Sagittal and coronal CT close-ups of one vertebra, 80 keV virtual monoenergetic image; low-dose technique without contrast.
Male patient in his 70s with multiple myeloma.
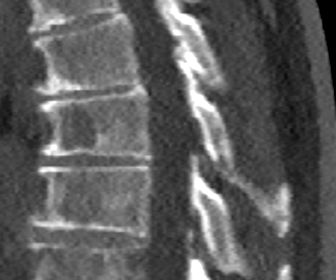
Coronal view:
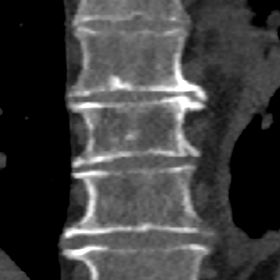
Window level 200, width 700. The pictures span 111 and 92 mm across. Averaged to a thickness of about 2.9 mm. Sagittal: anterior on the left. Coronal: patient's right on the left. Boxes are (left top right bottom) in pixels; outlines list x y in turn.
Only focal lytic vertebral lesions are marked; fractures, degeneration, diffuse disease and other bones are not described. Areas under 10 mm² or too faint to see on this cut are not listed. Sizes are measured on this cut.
Thoracic spine.
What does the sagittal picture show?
- Lytic lesion, 15 x 11 mm, outline (74 106 85 111 91 119 94 130 94 144 91 147 74 145 66 149 62 145 63 138 71 134 71 129 62 125 65 119 63 114 66 109).
- Lytic lesion, 5 x 3 mm, at (51 251 61 264).
- Lytic lesion, 5 x 3 mm, at (93 254 103 267).
- Lytic lesion, 8 x 6 mm, outline (138 250 145 251 147 256 143 265 131 271 128 269 125 255 133 254).
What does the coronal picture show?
- Lytic lesion, 16 x 12 mm, seen as 2 separate areas, of which the first was measured, outline (155 108 162 108 174 121 174 133 170 145 158 145 144 150 134 148 132 144 140 132 140 120 143 114) and outline (104 108 112 108 117 113 123 114 124 127 120 135 108 136 109 144 106 149 97 152 93 132 98 126).
- Lytic lesion, 13 x 7 mm, outline (111 177 117 185 120 179 129 179 136 191 133 198 123 200 116 197 119 193 117 187 108 194 99 192 99 184).